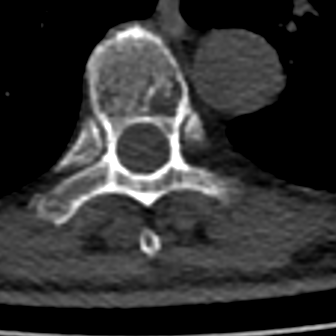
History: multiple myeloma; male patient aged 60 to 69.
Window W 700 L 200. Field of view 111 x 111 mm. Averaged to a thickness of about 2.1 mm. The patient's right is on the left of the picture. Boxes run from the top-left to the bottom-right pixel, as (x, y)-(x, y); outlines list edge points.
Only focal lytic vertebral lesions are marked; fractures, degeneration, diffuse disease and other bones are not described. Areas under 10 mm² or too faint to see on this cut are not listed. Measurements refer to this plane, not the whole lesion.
Transverse CT image centered on the spine, conventional image; unenhanced low-dose dual-energy scan.
Thoracic spine.
Levels in the slice: T6 and T7.
Recorded lesions:
7 x 4 mm osteolytic lesion, at (99, 88)-(115, 107). 13 x 9 mm osteolytic lesion, at (149, 82)-(181, 116).
Summary: two osteolytic lesions. The largest measures 13 x 9 mm.